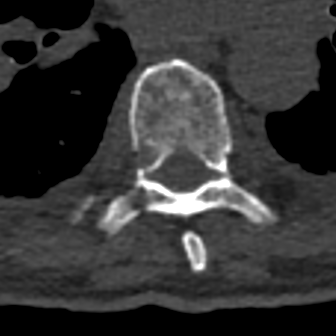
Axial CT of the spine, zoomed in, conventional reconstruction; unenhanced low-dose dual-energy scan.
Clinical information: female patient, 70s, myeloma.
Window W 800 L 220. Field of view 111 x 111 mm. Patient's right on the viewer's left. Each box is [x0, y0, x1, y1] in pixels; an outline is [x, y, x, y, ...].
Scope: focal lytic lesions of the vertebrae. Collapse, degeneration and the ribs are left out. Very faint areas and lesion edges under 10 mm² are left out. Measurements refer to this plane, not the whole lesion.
The slice lies in the thoracic spine.
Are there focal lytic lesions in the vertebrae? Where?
| Finding | Size | Location |
|---|---|---|
| osteolytic lesion | 7 mm | [135, 145, 153, 165] |
| osteolytic lesion | 7 mm | [144, 83, 163, 97] |
| osteolytic lesion | 6 mm | [145, 113, 160, 126] |
| osteolytic lesion | 8 mm | [167, 69, 190, 85] |